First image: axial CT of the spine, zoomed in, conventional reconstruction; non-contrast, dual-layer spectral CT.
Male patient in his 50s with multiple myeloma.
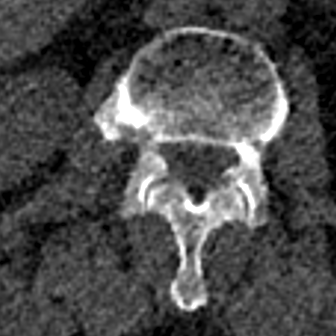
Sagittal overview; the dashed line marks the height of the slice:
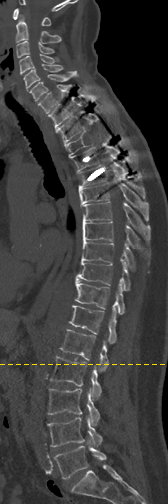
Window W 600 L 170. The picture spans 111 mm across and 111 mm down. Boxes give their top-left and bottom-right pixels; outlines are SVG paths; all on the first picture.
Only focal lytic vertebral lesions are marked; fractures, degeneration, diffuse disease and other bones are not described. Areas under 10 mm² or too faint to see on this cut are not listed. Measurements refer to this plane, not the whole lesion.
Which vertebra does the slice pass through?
The slice cuts parts of L1 and L2.
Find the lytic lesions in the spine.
No lytic lesion is recorded on this cut.